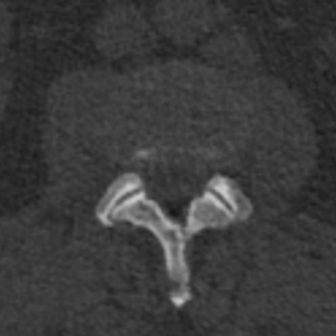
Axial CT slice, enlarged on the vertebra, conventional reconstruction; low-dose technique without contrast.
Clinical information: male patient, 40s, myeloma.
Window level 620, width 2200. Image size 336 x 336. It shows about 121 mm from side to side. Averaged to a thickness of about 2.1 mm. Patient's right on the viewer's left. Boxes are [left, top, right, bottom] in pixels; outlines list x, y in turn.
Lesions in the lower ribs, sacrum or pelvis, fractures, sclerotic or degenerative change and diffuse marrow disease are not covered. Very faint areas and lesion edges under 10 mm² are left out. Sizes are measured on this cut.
Lumbar spine.
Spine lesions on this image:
No lytic lesion is recorded on this cut.